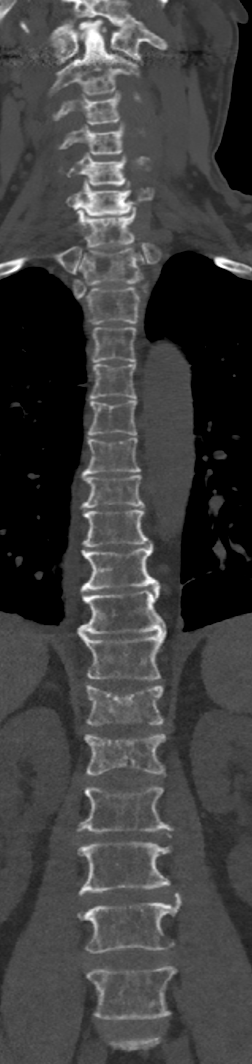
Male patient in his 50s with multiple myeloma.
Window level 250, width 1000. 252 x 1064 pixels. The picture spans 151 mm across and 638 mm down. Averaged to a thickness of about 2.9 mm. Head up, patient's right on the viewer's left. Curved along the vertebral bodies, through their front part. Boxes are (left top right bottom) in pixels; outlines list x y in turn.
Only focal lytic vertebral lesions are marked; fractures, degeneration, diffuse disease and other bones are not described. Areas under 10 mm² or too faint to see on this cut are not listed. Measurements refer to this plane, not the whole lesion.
Coronal reconstruction of a spine CT, virtual monoenergetic reconstruction at 120 keV; low-dose technique without contrast.
Levels shown: C1 to L5.
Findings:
Osteolytic lesion, 22 mm, seen as 2 separate areas, of which the first was measured, (72 63 108 80) and (112 63 124 68).
Osteolytic lesion, 8 mm, at (96 103 108 107).
Osteolytic lesion, 7 mm, at (107 135 112 146).
Osteolytic lesion, 7 mm, at (101 172 109 179).
Osteolytic lesion, 6 mm, at (104 200 113 206).
Osteolytic lesion, 11 mm, at (104 227 119 241).
Osteolytic lesion, 12 mm, seen as 2 separate areas, of which the first was measured, (96 257 110 274) and (119 265 134 278).
Osteolytic lesion, 22 mm, at (100 291 133 314).
Osteolytic lesion, 24 mm, seen as 2 separate areas, of which the first was measured, outline (127 331 130 331 130 338 128 340 127 346 130 356 116 356 114 346 110 348 109 355 99 354 100 351 103 350 106 346 111 345 112 343 119 343 121 345 125 345 127 339 125 337 125 333) and (97 331 117 339).
Osteolytic lesion, 16 mm, at (99 378 125 392).
Osteolytic lesion, 22 mm, at (98 405 130 428).
Osteolytic lesion, 4 mm, at (94 447 99 453).
Osteolytic lesion, 6 mm, at (95 480 102 489).
Osteolytic lesion, 11 mm, at (123 484 130 501).
Osteolytic lesion, 28 mm, seen as 2 separate areas, of which the first was measured, outline (119 511 124 512 124 522 130 527 133 525 135 527 135 537 131 540 118 537 118 531 108 525 93 524 93 518 96 514 104 514 107 517 113 517 118 514) and (93 529 108 542).
Osteolytic lesion, 21 mm, at (112 556 140 585).
Osteolytic lesion, 34 mm, outline (126 596 135 600 133 609 128 610 127 615 144 616 147 618 146 624 138 628 123 627 121 629 108 630 107 627 110 623 107 620 107 614 103 612 95 601 110 599 110 602 114 603 115 598 122 599).
Osteolytic lesion, 36 mm, seen as 2 separate areas, of which the first was measured, outline (139 642 151 642 152 649 149 654 146 653 140 657 140 660 132 672 128 671 127 668 122 672 122 667 131 666 128 663 117 663 116 665 118 668 108 674 103 674 101 672 103 665 108 663 113 664 116 661 111 651 113 646 122 647 119 658 121 660 126 660 128 655 133 652 133 643 135 644) and (95 646 103 654).
Osteolytic lesion, 19 mm, outline (144 692 148 692 149 696 152 698 151 705 155 712 153 718 147 723 142 722 141 716 149 717 150 710 140 708 137 699 141 697).
Osteolytic lesion, 5 mm, at (91 763 97 770).
Osteolytic lesion, 8 mm, at (135 742 146 752).
Osteolytic lesion, 8 mm, at (136 759 147 767).
Osteolytic lesion, 25 mm, seen as 2 separate areas, of which the first was measured, (123 792 154 827) and (92 793 121 826).
Osteolytic lesion, 36 mm, outline (107 847 143 850 149 857 150 867 147 870 146 881 131 883 126 880 117 885 105 886 106 881 113 876 106 871 107 865 102 860 95 862 101 876 95 875 93 854 97 853 99 848).
Osteolytic lesion, 24 mm, at (98 915 136 938).
Osteolytic lesion, 7 mm, at (130 911 139 918).
Osteolytic lesion, 8 mm, at (160 936 171 947).
Osteolytic lesion, 20 mm, seen as 4 separate areas, of which the first was measured, (105 974 124 1002), (105 1005 122 1014), (123 990 137 994) and (93 975 100 980).
Osteolytic lesion, 12 mm, seen as 2 separate areas, of which the first was measured, (150 971 168 986) and (151 1007 158 1012).